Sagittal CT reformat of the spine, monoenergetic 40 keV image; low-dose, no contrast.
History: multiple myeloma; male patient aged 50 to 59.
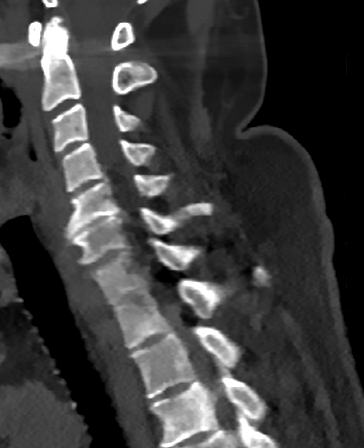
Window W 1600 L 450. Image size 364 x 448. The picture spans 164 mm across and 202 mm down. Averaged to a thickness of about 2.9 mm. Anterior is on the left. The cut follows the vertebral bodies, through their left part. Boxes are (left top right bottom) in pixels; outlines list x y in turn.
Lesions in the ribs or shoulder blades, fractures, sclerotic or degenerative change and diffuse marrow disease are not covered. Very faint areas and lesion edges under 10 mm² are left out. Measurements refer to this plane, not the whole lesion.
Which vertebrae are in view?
Vertebrae in view: C1 to T4.
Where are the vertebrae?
C1: (29 22 134 48); C2: (42 17 156 109); C3: (53 103 140 151); C4: (61 141 154 191); C5: (68 175 169 237); C6: (72 202 212 262); C7: (94 240 197 302); T1: (116 268 267 347); T2: (131 327 238 396); T3: (150 370 264 446); T4: (184 417 276 447)
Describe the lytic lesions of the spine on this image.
- Osteolytic lesion, 0.8 x 0.5 cm, at (131 295 146 306).